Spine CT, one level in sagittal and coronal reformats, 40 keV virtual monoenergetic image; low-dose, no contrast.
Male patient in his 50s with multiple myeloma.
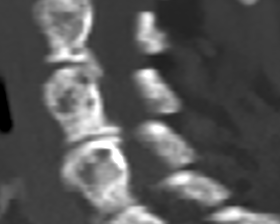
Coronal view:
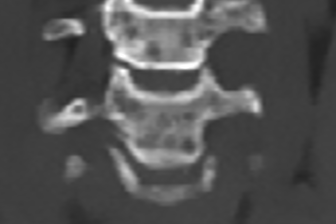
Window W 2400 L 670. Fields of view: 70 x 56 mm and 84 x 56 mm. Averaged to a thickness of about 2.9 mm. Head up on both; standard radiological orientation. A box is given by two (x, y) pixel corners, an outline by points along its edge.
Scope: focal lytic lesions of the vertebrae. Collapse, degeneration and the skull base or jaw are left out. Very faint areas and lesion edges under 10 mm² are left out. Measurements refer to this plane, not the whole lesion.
Region: cervical spine.
Centered on C4. Neighbors in view: C3, C5, C6 and C7.
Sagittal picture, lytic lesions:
Focal osteolytic lesion, 5 mm, at (60, 91)-(71, 111).
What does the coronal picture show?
Focal osteolytic lesion, partly visible, at (200, 0)-(214, 21). Focal osteolytic lesion, 7 mm, at (113, 91)-(139, 111).
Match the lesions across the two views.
The lesion at (60, 91)-(71, 111) (sagittal) is the one at (113, 91)-(139, 111) (coronal): 3 mm front to back, 7 mm side to side, 5 mm tall.